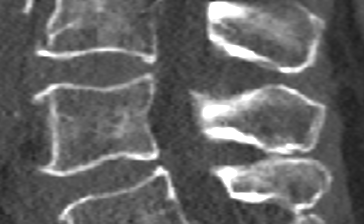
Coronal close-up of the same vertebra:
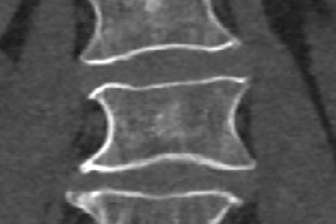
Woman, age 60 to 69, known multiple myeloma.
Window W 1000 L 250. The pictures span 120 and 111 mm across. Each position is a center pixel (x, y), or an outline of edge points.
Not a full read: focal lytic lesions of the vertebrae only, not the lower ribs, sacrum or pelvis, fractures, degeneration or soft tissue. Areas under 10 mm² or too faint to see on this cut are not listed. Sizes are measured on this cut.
Two enlarged CT reformats of a vertebra, sagittal then coronal, standard (polyenergetic) image; unenhanced low-dose dual-energy scan.
Region: lumbar spine.
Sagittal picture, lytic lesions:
Focal lytic lesion, 14 mm, outline (83, 133) (92, 133) (95, 142) (112, 146) (96, 157) (83, 159) (71, 149) (79, 144); about 70 HU inside.
Focal lytic lesion, 8 mm, at center (299, 127).
Focal lytic lesion, partly visible, outline (157, 177) (164, 179) (164, 199) (179, 216) (178, 223) (171, 223) (165, 217) (164, 209) (153, 208) (157, 190) (153, 182); about 60 HU inside.
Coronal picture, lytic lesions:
Focal lytic lesion, 9 mm, at center (151, 146).
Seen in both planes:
The lesion at center (91, 146) (sagittal) is the one at center (151, 146) (coronal): 14 mm front to back, 9 mm side to side, 9 mm tall.